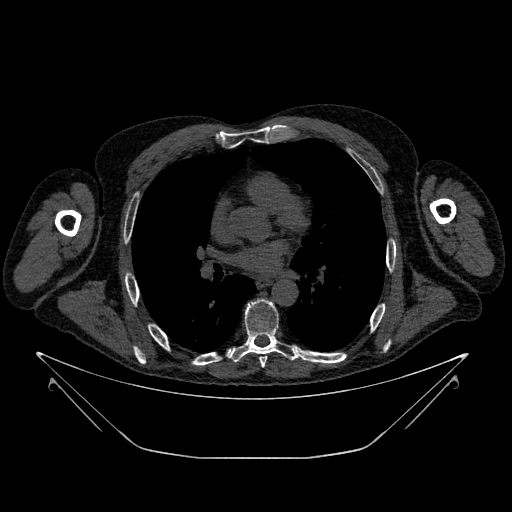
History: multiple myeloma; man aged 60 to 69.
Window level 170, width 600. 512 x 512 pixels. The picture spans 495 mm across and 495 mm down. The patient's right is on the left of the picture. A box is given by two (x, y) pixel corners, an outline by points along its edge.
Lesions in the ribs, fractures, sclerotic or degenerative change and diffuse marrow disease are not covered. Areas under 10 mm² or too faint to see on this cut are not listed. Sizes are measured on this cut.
Transverse CT image of the body, conventional reconstruction; low-dose technique without contrast.
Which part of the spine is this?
The slice lies in the thoracic spine.
Levels in the slice: T7 and T8.
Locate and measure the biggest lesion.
No lytic lesion is recorded on this cut.